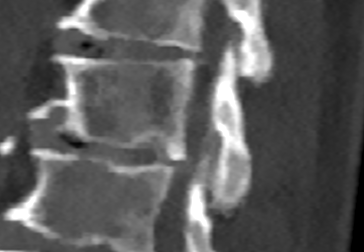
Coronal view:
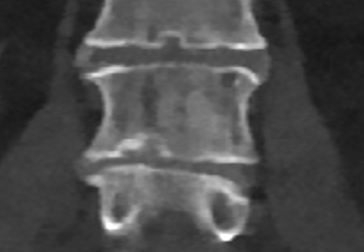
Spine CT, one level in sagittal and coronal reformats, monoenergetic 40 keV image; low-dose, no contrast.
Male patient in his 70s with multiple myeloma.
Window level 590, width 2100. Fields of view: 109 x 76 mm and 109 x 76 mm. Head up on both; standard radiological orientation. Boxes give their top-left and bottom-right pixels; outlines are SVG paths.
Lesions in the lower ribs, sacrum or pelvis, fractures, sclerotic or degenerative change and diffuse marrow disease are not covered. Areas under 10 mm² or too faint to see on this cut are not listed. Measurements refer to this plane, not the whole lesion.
The pictures show the thoracic and lumbar spine.
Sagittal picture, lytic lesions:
- Focal lytic lesion, 1.3 x 0.7 cm, at x1=147 y1=80 x2=171 y2=123.
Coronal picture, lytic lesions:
- Focal lytic lesion, 1.3 x 0.5 cm, at x1=141 y1=82 x2=158 y2=126.
- Focal lytic lesion, 0.5 x 0.4 cm, at x1=222 y1=73 x2=236 y2=86.
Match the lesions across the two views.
Sagittal x1=147 y1=80 x2=171 y2=123 matches coronal x1=141 y1=82 x2=158 y2=126; AP 7 mm, transverse 5 mm, craniocaudal 13 mm.